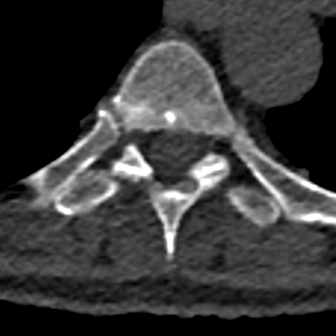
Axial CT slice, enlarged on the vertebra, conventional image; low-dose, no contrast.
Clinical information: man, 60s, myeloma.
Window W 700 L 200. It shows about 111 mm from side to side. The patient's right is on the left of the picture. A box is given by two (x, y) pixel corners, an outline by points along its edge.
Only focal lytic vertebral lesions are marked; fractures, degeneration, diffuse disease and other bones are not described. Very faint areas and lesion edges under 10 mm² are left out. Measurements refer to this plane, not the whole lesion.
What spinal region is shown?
Region: thoracic spine.
Levels in the slice: T5 and T6.
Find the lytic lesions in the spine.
No lytic lesion was outlined on this cut.